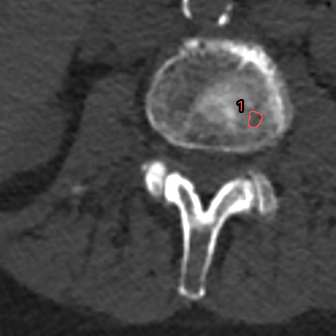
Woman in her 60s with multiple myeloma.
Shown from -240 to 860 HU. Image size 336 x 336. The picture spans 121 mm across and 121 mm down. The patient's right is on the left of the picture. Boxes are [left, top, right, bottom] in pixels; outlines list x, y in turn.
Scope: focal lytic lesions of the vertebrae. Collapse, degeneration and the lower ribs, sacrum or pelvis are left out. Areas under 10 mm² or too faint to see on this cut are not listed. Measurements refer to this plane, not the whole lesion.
Axial CT slice, enlarged on the vertebra, standard (polyenergetic) image; unenhanced low-dose dual-energy scan.
The slice lies in the lumbar spine.
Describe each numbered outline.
1. 5 mm focal lytic lesion, at [249, 112, 261, 126].